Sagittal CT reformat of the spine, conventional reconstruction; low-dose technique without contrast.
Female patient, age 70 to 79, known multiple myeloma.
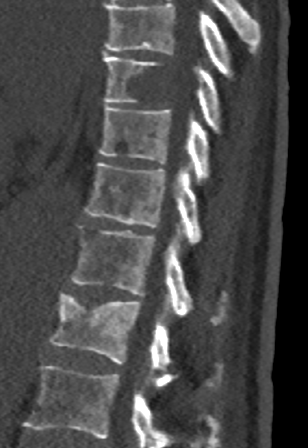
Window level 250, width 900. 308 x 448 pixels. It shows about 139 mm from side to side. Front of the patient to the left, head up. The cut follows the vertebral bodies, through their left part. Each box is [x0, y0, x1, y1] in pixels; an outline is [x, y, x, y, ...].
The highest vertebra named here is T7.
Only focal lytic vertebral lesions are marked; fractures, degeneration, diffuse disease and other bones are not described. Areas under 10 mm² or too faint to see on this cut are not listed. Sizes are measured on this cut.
Vertebrae in view: T7 to L2.
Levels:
T7: [212, 0, 259, 47]
T8: [106, 3, 231, 71]
T9: [104, 55, 220, 129]
T10: [100, 107, 209, 182]
T11: [85, 164, 199, 242]
T12: [72, 226, 225, 324]
L1: [50, 294, 173, 387]
L2: [25, 365, 218, 447]
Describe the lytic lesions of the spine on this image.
3.1 x 1.4 cm focal lytic lesion, outline [167, 61, 182, 61, 188, 64, 188, 69, 181, 76, 181, 81, 178, 84, 160, 87, 151, 98, 142, 101, 126, 94, 126, 79, 132, 74, 142, 72, 150, 66, 159, 66]. 0.8 x 0.6 cm focal lytic lesion, at [115, 140, 127, 155]. Focal lytic lesion, 1.5 x 0.5 cm, at [102, 178, 113, 210]. Focal lytic lesion, 0.6 x 0.4 cm, at [85, 230, 96, 238]. Focal lytic lesion, 0.4 x 0.3 cm, at [63, 322, 71, 329].
In all, five focal lytic lesions on this image. Largest: 3.1 x 1.4 cm.